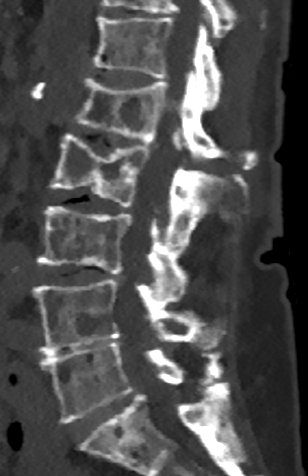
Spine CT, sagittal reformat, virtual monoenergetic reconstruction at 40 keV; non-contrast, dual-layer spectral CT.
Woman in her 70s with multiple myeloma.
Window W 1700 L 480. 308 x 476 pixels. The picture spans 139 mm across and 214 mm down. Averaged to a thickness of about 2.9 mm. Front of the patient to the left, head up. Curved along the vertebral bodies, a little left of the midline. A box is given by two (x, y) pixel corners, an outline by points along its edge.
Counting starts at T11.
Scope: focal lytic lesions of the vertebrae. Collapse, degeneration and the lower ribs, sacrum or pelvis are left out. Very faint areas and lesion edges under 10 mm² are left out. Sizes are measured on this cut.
Levels shown: T11 to L5.
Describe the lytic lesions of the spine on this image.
Lytic lesion, 16 by 10 mm, in 2 parts (size of the first), (119, 96)-(144, 131) and (87, 92)-(112, 123). Lytic lesion, 16 by 12 mm, in 3 parts (size of the first), (65, 143)-(92, 178), (100, 159)-(123, 179) and (130, 153)-(141, 161). Lytic lesion, 20 by 8 mm, in 2 parts (size of the first), (50, 215)-(68, 257) and (105, 221)-(116, 258). Lytic lesion, 18 by 11 mm, in 3 parts (size of the first), (76, 311)-(112, 336), (43, 291)-(64, 330) and (104, 289)-(110, 301). Lytic lesion, 11 by 6 mm, at (164, 319)-(186, 333). Lytic lesion, 12 by 8 mm, in 2 parts (size of the first), (56, 360)-(73, 384) and (65, 395)-(70, 408). 6 by 4 mm lytic lesion, at (107, 367)-(118, 376).
Total: seven lytic lesions.